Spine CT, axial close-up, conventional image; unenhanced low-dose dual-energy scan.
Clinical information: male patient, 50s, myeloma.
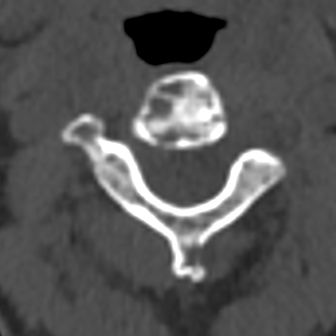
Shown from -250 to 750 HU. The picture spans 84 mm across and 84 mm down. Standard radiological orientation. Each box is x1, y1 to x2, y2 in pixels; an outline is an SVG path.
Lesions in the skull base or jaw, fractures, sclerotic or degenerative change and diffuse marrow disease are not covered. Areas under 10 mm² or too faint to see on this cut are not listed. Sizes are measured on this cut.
Level: C2.
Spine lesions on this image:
5 x 4 mm focal osteolytic lesion, at x1=153 y1=99 x2=171 y2=113.
In all, one focal osteolytic lesion on this image.